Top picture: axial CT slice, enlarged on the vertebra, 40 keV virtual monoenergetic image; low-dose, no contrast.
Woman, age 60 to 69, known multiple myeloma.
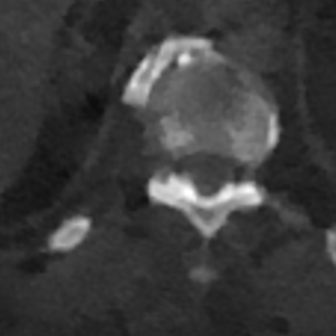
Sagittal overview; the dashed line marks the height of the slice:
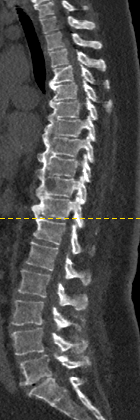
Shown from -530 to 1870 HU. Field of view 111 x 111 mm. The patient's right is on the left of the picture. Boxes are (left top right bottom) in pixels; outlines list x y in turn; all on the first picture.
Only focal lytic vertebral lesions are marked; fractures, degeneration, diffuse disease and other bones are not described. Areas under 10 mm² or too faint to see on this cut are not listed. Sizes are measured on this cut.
Levels in the slice: T11 and T12.
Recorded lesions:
No lytic lesion is recorded on this cut.